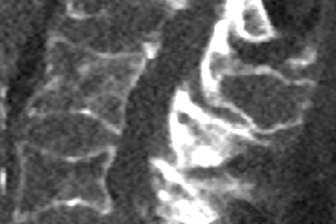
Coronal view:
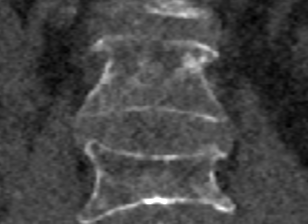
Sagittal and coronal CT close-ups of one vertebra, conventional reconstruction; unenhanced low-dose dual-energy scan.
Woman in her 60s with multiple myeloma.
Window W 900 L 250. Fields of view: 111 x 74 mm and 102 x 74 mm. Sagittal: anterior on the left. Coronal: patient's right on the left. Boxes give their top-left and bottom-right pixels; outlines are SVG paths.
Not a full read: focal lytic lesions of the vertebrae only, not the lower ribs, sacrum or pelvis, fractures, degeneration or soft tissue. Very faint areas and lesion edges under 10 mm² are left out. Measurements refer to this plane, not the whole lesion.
Region: lumbar spine.
Centered on L3. Also in view: L1, L2 and L4.
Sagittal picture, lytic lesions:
7 by 5 mm focal osteolytic lesion, at x1=64 y1=53 x2=80 y2=73.
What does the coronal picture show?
- 9 by 5 mm focal osteolytic lesion, outline M120 46H126L133 59L131 63L133 68L129 71H126L114 56V49Z.
- 8 by 6 mm focal osteolytic lesion, outline M172 50L176 51L180 63L171 70H164L158 56Z.
- 5 by 3 mm focal osteolytic lesion, at x1=187 y1=166 x2=200 y2=175.
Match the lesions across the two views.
Sagittal x1=64 y1=53 x2=80 y2=73 matches coronal x1=158 y1=50 x2=180 y2=70; AP 5 mm, transverse 7 mm, craniocaudal 7 mm.